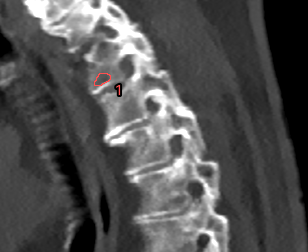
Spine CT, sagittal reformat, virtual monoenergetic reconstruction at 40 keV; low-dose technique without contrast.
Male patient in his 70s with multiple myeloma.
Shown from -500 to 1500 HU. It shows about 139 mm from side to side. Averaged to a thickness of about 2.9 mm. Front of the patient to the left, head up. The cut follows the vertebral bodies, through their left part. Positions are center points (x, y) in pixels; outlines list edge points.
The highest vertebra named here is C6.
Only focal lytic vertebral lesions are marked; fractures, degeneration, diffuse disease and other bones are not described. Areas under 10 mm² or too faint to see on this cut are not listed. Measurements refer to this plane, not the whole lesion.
Vertebrae in view: C6 to T5.
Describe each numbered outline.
1. Focal lytic lesion, 8 by 4 mm, at center (102, 79).